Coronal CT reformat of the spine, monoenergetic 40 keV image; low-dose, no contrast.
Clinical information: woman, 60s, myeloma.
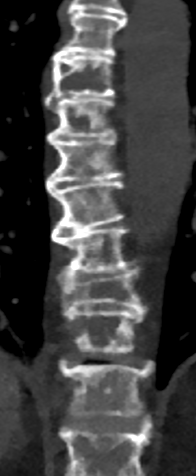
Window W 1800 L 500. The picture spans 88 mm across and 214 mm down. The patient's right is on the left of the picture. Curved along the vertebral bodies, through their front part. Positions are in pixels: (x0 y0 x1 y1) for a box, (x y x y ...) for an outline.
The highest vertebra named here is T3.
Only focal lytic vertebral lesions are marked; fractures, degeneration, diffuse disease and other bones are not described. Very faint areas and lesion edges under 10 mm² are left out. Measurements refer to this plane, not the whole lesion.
Levels shown: T3 to L1.
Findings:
Partly shown osteolytic lesion, at (80 0 105 3). Osteolytic lesion, 13 mm, at (82 19 107 35). 20 mm osteolytic lesion, outline (86 65 91 65 93 69 98 69 100 72 99 78 103 81 104 85 102 90 100 91 91 88 62 89 60 87 61 80 76 72 82 72). 13 mm osteolytic lesion, outline (69 109 72 109 71 113 75 117 82 115 87 117 90 122 87 131 80 130 77 132 77 130 71 126 69 123). Osteolytic lesion, 13 mm, at (87 234 113 262). 18 mm osteolytic lesion, outline (106 281 116 281 126 290 127 296 123 300 111 297 91 297 89 294 91 285). 19 mm osteolytic lesion, outline (96 315 117 317 120 320 118 325 114 328 112 337 107 340 106 345 93 345 89 338 88 331 79 329 81 324 78 321 81 317 92 317). 25 mm osteolytic lesion, outline (78 436 87 438 90 444 97 450 101 449 100 446 105 446 104 450 110 450 123 442 127 442 129 447 124 452 127 460 122 460 120 464 113 460 111 472 109 473 99 470 91 473 89 468 91 464 90 460 79 454 74 446).
Summary: eight osteolytic lesions.